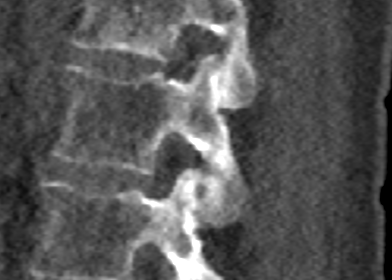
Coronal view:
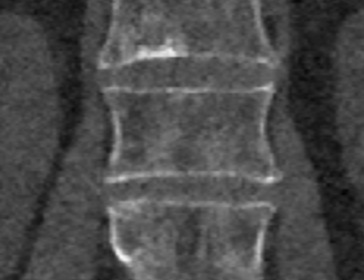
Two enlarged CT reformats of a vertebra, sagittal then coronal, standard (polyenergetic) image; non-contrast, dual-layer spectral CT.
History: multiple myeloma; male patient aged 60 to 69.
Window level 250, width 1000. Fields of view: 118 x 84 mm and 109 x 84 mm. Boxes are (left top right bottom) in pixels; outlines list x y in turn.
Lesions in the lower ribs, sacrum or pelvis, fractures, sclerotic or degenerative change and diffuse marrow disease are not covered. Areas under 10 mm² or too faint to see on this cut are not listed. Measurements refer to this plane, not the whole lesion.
Region: thoracic and lumbar spine.
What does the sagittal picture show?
[{"label": "lytic lesion", "size": "17 x 13 mm", "location": "(106 88 160 137)", "density": "about 10 HU inside"},
{"label": "lytic lesion", "size": "13 x 8 mm", "location": "outline (97 245 112 246 113 249 109 253 111 259 107 269 99 270 101 275 90 275 83 271 85 266 82 263 74 263 73 259 89 257)", "density": "about 20 HU inside"}]
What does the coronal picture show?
[{"label": "lytic lesion", "size": "14 x 9 mm", "location": "(122 97 152 138)", "density": "about 0 HU inside"}]
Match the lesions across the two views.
Sagittal (106 88 160 137) matches coronal (122 97 152 138); AP 16 mm, transverse 9 mm, craniocaudal 15 mm.